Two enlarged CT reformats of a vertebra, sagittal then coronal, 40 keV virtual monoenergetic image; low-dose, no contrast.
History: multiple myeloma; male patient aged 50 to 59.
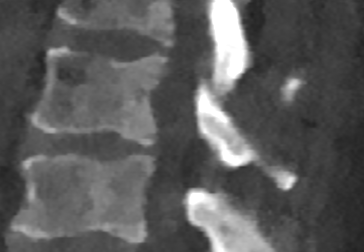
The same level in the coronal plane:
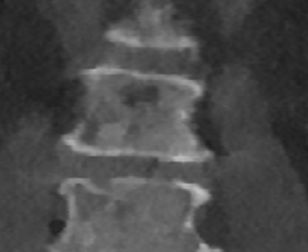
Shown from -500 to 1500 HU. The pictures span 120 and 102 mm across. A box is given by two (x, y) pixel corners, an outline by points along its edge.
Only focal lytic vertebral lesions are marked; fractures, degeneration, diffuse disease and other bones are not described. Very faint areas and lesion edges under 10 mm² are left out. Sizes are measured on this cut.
The pictures show the lumbar spine.
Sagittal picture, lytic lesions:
- Focal osteolytic lesion, partly visible, at (81, 0)-(94, 9).
- Focal osteolytic lesion, 12 by 10 mm, at (56, 57)-(89, 87).
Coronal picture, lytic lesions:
Focal osteolytic lesion, 10 by 5 mm, at (81, 116)-(100, 144).
Focal osteolytic lesion, 14 by 9 mm, at (119, 82)-(157, 109).
Focal osteolytic lesion, 12 by 10 mm, at (75, 184)-(107, 218).
Focal osteolytic lesion, partly visible, at (184, 234)-(202, 251).
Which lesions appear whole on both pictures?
Sagittal (56, 57)-(89, 87) matches coronal (119, 82)-(157, 109); AP 11 mm, transverse 13 mm, craniocaudal 10 mm.